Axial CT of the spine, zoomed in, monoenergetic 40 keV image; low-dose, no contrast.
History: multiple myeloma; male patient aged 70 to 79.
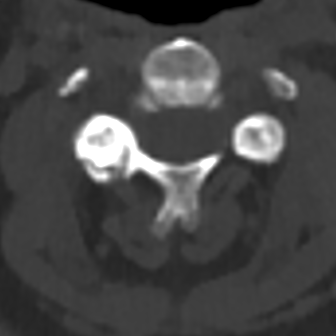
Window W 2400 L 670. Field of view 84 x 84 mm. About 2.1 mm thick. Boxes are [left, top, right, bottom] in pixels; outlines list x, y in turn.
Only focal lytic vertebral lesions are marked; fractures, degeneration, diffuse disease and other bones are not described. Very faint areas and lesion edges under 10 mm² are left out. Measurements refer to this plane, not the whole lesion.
Region: cervical spine.
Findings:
No focal lytic lesion is marked on this image.